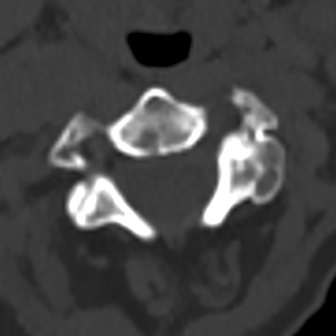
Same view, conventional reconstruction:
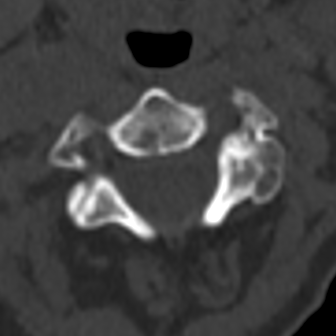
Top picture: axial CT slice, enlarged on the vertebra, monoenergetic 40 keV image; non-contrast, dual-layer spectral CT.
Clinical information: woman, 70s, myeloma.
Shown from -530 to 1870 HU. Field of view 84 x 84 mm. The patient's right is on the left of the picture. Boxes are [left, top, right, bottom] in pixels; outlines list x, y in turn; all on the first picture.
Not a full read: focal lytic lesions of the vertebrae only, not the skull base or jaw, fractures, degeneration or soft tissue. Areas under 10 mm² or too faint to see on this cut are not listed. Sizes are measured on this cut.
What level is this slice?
The slice passes through C2.
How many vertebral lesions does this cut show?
One osteolytic lesion.
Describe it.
- 5 mm osteolytic lesion, at [140, 130, 156, 147].